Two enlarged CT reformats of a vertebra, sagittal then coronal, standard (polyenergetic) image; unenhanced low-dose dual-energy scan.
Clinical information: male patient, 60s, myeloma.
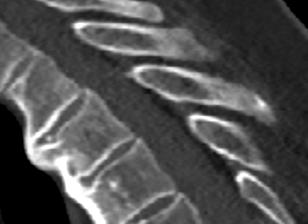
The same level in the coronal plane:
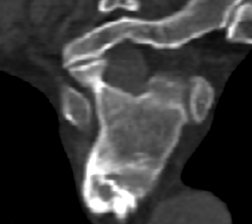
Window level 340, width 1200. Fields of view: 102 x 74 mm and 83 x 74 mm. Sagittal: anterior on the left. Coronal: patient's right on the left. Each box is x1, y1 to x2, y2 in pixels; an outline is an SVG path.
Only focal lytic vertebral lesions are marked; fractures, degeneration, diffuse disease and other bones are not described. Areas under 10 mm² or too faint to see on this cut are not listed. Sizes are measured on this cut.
Thoracic spine.
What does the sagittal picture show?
No lytic lesion is recorded on this cut.
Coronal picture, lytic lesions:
No lytic lesion was outlined on this cut.